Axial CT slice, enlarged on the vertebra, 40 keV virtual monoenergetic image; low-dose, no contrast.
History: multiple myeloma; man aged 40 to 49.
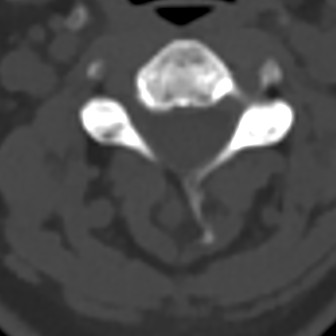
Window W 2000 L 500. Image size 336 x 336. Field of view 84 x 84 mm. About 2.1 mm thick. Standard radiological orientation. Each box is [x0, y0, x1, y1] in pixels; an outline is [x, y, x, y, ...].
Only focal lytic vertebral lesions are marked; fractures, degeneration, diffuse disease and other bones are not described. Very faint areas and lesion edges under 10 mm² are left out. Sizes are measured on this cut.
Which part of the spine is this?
Cervical spine.
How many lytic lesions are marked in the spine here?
No lytic lesion is recorded on this cut.